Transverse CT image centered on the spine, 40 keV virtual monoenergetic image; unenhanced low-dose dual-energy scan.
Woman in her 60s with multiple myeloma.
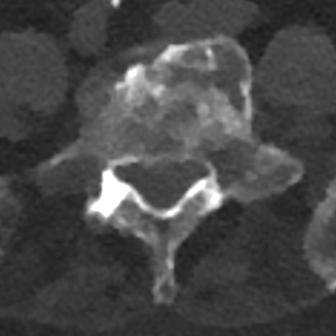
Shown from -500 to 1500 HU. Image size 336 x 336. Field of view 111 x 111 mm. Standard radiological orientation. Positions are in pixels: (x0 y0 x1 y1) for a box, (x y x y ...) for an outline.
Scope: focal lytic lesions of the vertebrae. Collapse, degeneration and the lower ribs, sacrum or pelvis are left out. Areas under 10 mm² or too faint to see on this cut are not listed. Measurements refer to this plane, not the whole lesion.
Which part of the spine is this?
Lumbar spine.
The slice cuts parts of L4 and L5.
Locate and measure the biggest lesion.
1.3 x 0.8 cm focal lytic lesion, outline (210 151 229 151 233 155 233 160 223 166 229 171 239 172 240 177 223 184 216 165 208 157).